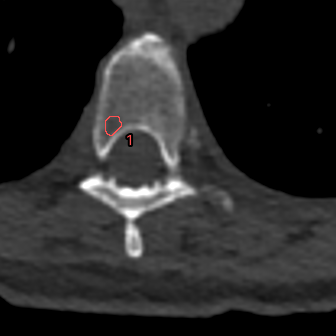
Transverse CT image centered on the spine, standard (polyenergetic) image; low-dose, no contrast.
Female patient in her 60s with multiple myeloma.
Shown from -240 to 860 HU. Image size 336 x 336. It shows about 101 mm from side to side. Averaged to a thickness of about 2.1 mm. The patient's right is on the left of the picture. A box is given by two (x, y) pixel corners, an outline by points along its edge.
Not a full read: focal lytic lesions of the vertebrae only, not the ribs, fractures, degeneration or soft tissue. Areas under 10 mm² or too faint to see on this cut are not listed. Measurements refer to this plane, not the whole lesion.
Region: thoracic spine.
Vertebra: (80, 40)-(229, 217).
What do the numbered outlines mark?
1. Focal osteolytic lesion, 6 x 4 mm, at (106, 117)-(120, 134).